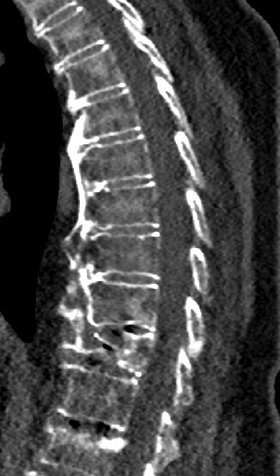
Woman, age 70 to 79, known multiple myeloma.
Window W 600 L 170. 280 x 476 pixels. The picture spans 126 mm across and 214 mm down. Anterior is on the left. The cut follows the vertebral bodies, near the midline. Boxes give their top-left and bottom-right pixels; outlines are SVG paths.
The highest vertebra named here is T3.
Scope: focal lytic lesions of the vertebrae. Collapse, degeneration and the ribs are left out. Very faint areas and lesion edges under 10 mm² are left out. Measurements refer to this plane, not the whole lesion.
Spine CT, sagittal reformat, conventional image; unenhanced low-dose dual-energy scan.
The image shows T3 to L1.
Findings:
7 x 4 mm lytic lesion, at x1=56 y1=39 x2=67 y2=51. 16 x 12 mm lytic lesion, at x1=71 y1=68 x2=102 y2=95. Lytic lesion, 13 x 8 mm, at x1=81 y1=160 x2=108 y2=179. Lytic lesion, 15 x 11 mm, in 3 parts (size of the first), outline M100 192L108 193L117 199L114 201L106 200L107 203L111 204L101 203L98 206L97 211L102 215L100 218L105 222L103 224H99L87 209L89 202L95 200Z, x1=81 y1=242 x2=98 y2=261 and x1=68 y1=234 x2=79 y2=251. Lytic lesion, 9 x 6 mm, at x1=92 y1=284 x2=110 y2=296. 9 x 7 mm lytic lesion, at x1=83 y1=333 x2=99 y2=347. Lytic lesion, 12 x 4 mm, at x1=100 y1=333 x2=123 y2=346.
Total: seven lytic lesions.